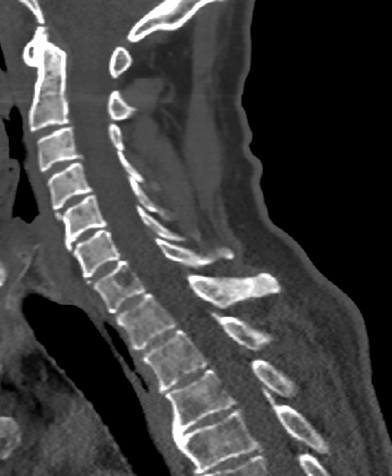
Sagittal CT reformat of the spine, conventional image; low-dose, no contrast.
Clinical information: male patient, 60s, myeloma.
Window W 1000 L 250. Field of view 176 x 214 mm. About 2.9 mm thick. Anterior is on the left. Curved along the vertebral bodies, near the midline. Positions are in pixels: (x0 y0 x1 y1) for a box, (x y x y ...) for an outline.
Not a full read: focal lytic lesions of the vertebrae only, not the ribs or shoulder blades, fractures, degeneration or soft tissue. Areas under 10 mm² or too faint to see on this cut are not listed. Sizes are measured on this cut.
The image shows C1 to T5.
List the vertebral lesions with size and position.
[{"label": "osteolytic lesion", "size": "9 by 8 mm", "location": "(114 268 132 286)"},
{"label": "osteolytic lesion", "size": "5 by 2 mm", "location": "(129 312 138 316)"},
{"label": "osteolytic lesion", "size": "5 by 4 mm", "location": "(183 345 192 355)"},
{"label": "osteolytic lesion", "size": "11 by 9 mm", "location": "outline (185 400 197 401 205 408 186 420 183 417 185 412 183 402)"},
{"label": "osteolytic lesion", "size": "12 by 8 mm", "location": "outline (196 434 199 434 208 448 209 456 196 456 194 455 194 452 189 449 188 444)"},
{"label": "osteolytic lesion", "size": "16 by 8 mm", "location": "outline (232 419 235 419 238 426 246 432 246 446 233 434 233 430 218 430 218 426 223 425)"}]